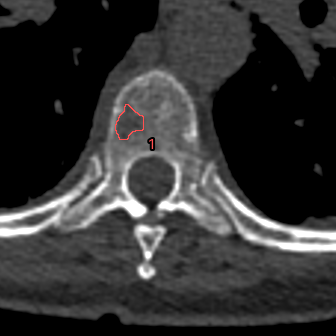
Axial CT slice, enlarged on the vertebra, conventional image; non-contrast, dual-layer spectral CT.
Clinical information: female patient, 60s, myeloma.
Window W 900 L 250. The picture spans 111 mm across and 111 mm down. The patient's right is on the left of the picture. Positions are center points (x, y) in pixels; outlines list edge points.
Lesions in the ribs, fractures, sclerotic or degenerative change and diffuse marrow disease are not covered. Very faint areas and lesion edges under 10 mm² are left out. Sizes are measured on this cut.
Region: thoracic spine.
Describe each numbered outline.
1. Focal osteolytic lesion, 11 x 8 mm, at center (129, 121).